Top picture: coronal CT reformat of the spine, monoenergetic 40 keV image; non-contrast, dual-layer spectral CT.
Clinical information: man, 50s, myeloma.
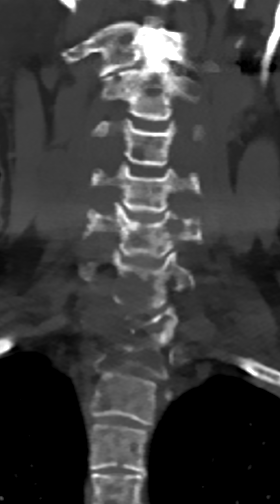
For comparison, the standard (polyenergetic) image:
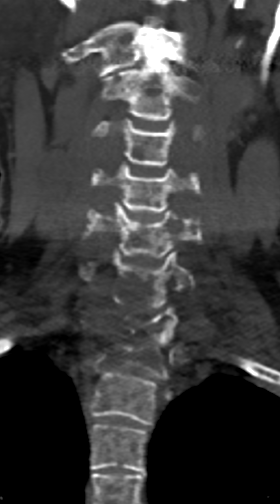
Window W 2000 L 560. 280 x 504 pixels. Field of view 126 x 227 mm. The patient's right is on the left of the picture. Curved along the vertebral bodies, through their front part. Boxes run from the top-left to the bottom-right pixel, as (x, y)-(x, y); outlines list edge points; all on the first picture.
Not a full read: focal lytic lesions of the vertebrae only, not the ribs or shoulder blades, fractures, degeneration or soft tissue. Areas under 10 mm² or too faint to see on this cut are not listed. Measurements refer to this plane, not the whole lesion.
Vertebrae in view: C1 to T4.
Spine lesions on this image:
Osteolytic lesion, 10 x 5 mm, in 2 parts (size of the first), (141, 74)-(160, 86) and (144, 87)-(162, 95). 7 x 6 mm osteolytic lesion, at (132, 146)-(144, 158). Osteolytic lesion, 11 x 7 mm, at (131, 223)-(149, 246). 11 x 6 mm osteolytic lesion, at (158, 220)-(181, 233). Osteolytic lesion, 67 x 44 mm, in 4 parts (size of the first), outline (126, 274) (144, 281) (151, 274) (155, 293) (148, 307) (167, 307) (147, 321) (126, 316) (137, 326) (161, 324) (162, 329) (150, 338) (138, 339) (137, 344) (122, 342) (113, 347) (127, 353) (150, 348) (164, 355) (165, 364) (158, 370) (124, 357) (106, 368) (100, 366) (105, 349) (89, 364) (101, 375) (97, 382) (105, 385) (103, 391) (96, 390) (90, 404) (83, 405) (82, 379) (72, 378) (69, 372) (81, 355) (76, 348) (65, 346) (71, 342) (65, 331) (85, 306) (99, 298) (100, 291), (153, 386)-(167, 419), (126, 366)-(159, 381) and (100, 400)-(110, 409). Osteolytic lesion, 8 x 2 mm, at (98, 430)-(115, 434). Osteolytic lesion, 8 x 5 mm, at (103, 483)-(120, 495).
Total: seven osteolytic lesions. The largest measures 67 x 44 mm.